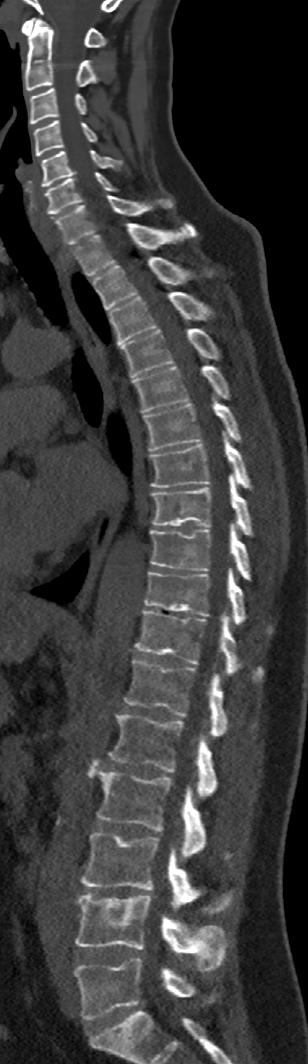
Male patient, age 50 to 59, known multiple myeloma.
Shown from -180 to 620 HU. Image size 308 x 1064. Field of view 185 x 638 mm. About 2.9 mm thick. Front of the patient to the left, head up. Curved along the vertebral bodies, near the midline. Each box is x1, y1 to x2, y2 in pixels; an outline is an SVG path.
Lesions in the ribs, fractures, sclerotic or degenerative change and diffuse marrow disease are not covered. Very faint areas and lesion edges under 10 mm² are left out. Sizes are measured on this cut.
Spine CT, sagittal reformat, 80 keV virtual monoenergetic image; unenhanced low-dose dual-energy scan.
The image shows C1 to L5.
Vertebrae:
C1: x1=21 y1=18 x2=104 y2=47
C2: x1=24 y1=18 x2=97 y2=89
C3: x1=29 y1=88 x2=86 y2=122
C4: x1=34 y1=121 x2=96 y2=155
C5: x1=42 y1=151 x2=122 y2=186
C6: x1=45 y1=173 x2=117 y2=213
C7: x1=55 y1=195 x2=172 y2=243
T1: x1=74 y1=224 x2=196 y2=275
T2: x1=92 y1=257 x2=211 y2=308
T3: x1=109 y1=292 x2=212 y2=343
T4: x1=122 y1=329 x2=220 y2=377
T5: x1=133 y1=366 x2=230 y2=412
T6: x1=143 y1=404 x2=240 y2=450
T7: x1=150 y1=434 x2=251 y2=488
T8: x1=152 y1=476 x2=251 y2=534
T9: x1=150 y1=525 x2=249 y2=579
T10: x1=145 y1=569 x2=244 y2=624
T11: x1=135 y1=611 x2=262 y2=678
T12: x1=124 y1=660 x2=226 y2=736
L1: x1=109 y1=716 x2=217 y2=795
L2: x1=97 y1=773 x2=205 y2=856
L3: x1=81 y1=833 x2=231 y2=913
L4: x1=75 y1=895 x2=225 y2=970
L5: x1=74 y1=958 x2=210 y2=1019
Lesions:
9 x 3 mm osteolytic lesion, at x1=32 y1=55 x2=46 y2=60. Osteolytic lesion, 5 x 3 mm, at x1=65 y1=188 x2=72 y2=192. Osteolytic lesion, 10 x 7 mm, at x1=79 y1=238 x2=93 y2=250. 6 x 3 mm osteolytic lesion, at x1=203 y1=344 x2=210 y2=351. Osteolytic lesion, 5 x 3 mm, at x1=176 y1=382 x2=181 y2=389. Osteolytic lesion, 6 x 5 mm, at x1=193 y1=463 x2=201 y2=472. 14 x 7 mm osteolytic lesion, at x1=161 y1=505 x2=179 y2=520. Osteolytic lesion, 7 x 5 mm, at x1=192 y1=633 x2=199 y2=642.
In all, eight osteolytic lesions on this image. Largest: 14 x 7 mm.